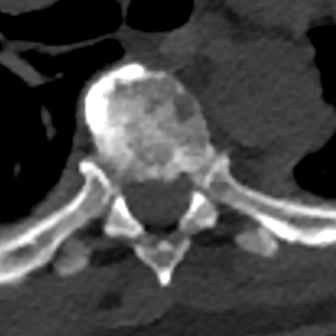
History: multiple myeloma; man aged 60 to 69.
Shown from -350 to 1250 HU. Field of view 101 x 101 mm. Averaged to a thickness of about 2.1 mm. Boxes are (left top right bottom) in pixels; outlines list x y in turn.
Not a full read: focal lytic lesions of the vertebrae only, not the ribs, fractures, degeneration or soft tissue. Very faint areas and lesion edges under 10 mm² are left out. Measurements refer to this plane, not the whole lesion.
Transverse CT image centered on the spine, virtual monoenergetic reconstruction at 40 keV; unenhanced low-dose dual-energy scan.
Thoracic spine.
The vertebra's cross-section is at (86 65 212 282).
Recorded lesions:
Lytic lesion, 9 mm, at (174 94 192 122).